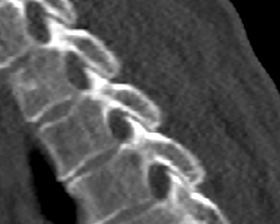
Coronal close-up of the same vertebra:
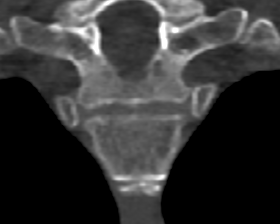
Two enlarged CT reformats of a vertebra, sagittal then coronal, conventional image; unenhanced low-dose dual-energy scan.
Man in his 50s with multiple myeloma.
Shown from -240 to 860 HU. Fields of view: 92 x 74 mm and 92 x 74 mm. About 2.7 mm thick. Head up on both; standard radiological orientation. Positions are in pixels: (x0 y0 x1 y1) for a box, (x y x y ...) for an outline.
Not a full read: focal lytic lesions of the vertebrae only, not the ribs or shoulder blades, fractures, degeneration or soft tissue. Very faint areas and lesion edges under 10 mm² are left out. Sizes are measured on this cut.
Cervical and thoracic spine.
Centered on T2. Also in view: C7, T1, T3 and T4.
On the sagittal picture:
[{"label": "focal lytic lesion", "size": "10 x 5 mm", "location": "(54 129 71 159)"}]
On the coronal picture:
[{"label": "focal lytic lesion", "size": "10 x 5 mm", "location": "(156 127 172 155)"}]
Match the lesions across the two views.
The lesion at (54 129 71 159) (sagittal) is the one at (156 127 172 155) (coronal): 6 mm front to back, 5 mm side to side, 10 mm tall.